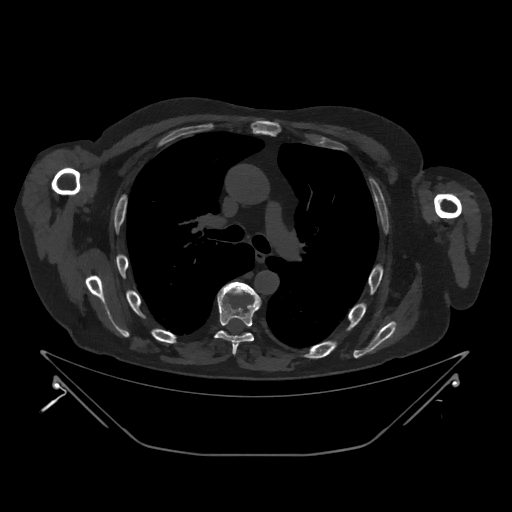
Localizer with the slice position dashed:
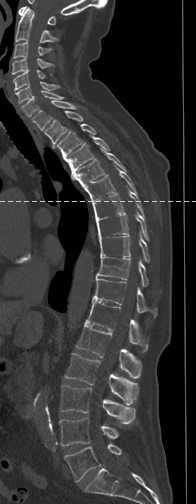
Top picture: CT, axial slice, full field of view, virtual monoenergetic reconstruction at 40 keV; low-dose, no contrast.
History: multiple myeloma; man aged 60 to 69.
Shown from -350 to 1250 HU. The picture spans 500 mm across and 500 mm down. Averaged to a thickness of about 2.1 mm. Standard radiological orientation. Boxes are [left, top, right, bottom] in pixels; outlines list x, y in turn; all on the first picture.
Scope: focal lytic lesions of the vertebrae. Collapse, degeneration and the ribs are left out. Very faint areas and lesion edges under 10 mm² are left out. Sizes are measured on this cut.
Levels in the slice: T6 and T7.
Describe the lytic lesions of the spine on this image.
[{"label": "osteolytic lesion", "size": "2.9 x 2.0 cm", "location": "outline [243, 292, 247, 294, 248, 293, 253, 298, 253, 302, 249, 303, 246, 306, 246, 308, 248, 309, 248, 311, 246, 312, 243, 312, 243, 309, 241, 307, 233, 309, 231, 304, 228, 302, 229, 299, 226, 294, 239, 295]"}]